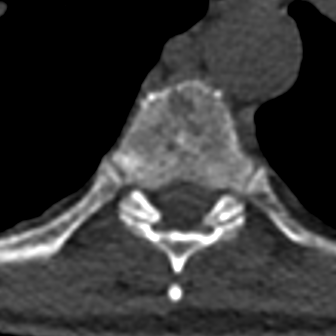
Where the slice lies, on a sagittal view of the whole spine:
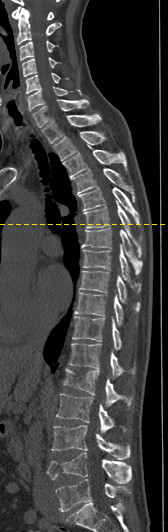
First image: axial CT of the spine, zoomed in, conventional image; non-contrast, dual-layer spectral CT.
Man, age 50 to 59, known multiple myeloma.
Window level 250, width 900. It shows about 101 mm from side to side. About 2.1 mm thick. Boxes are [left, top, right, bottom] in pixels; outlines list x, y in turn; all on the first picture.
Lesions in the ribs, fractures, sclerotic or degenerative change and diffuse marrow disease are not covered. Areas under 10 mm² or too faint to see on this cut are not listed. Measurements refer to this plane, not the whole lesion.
The slice cuts parts of T6 and T7.
Vertebra: [113, 80, 250, 270].
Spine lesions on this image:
8 mm osteolytic lesion, at [168, 93, 194, 115].
Total: one osteolytic lesion.